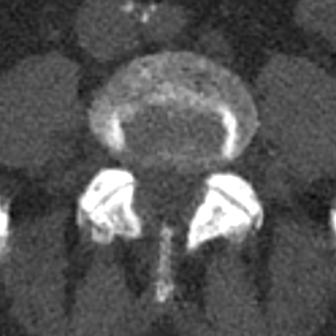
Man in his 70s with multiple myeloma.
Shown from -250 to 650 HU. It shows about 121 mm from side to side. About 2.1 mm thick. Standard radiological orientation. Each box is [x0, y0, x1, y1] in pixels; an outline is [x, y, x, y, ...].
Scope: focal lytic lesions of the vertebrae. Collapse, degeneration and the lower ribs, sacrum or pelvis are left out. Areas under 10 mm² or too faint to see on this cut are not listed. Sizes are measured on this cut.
Transverse CT image centered on the spine, virtual monoenergetic reconstruction at 80 keV; low-dose technique without contrast.
Region: lumbar spine.
Vertebra: [89, 52, 259, 300].
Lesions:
No lytic lesion was outlined on this cut.